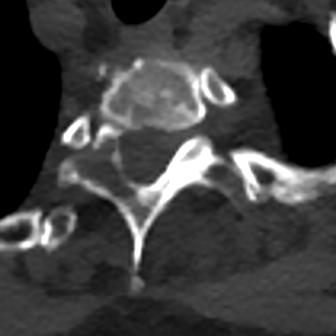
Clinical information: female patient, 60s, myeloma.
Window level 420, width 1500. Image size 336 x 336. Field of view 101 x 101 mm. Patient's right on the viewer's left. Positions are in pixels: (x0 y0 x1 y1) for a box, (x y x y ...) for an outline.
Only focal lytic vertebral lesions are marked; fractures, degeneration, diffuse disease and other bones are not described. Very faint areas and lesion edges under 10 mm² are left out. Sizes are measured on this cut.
Axial CT slice, enlarged on the vertebra, 40 keV virtual monoenergetic image; unenhanced low-dose dual-energy scan.
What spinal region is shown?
Thoracic spine.
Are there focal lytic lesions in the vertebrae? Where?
- Osteolytic lesion, 8 x 6 mm, at (90 161 114 183).